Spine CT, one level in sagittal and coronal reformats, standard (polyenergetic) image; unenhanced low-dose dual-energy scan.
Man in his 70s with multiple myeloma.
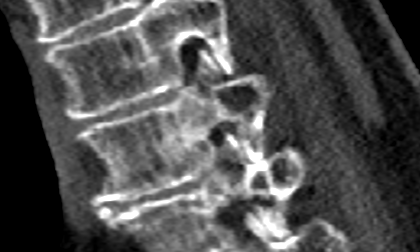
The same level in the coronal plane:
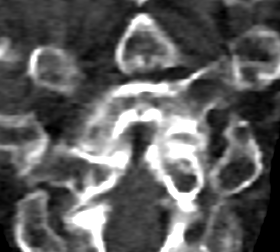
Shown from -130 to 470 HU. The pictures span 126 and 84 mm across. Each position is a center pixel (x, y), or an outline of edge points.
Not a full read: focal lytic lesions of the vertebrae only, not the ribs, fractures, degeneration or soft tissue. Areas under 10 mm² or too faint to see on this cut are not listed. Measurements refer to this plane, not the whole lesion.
Region: thoracic spine.
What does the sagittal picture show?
Partly shown osteolytic lesion, at center (85, 5).
5 by 4 mm osteolytic lesion, at center (124, 47).
7 by 6 mm osteolytic lesion, at center (244, 95).
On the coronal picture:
7 by 6 mm osteolytic lesion, at center (203, 88).
5 by 4 mm osteolytic lesion, at center (184, 181).
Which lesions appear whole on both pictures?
The lesion at center (244, 95) (sagittal) is the one at center (203, 88) (coronal): 6 mm front to back, 6 mm side to side, 6 mm tall.